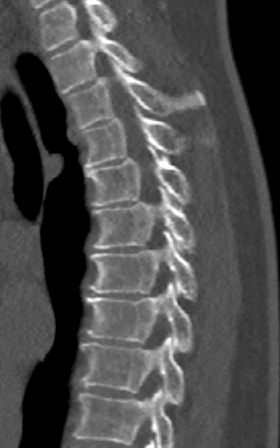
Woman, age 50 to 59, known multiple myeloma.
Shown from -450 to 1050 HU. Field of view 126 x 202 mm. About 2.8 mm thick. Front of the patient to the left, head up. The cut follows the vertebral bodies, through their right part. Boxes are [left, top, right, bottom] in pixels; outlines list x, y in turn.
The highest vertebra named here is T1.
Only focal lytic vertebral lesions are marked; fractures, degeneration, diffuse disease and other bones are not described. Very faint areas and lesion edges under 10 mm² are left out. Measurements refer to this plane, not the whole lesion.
Sagittal CT reformat of the spine, conventional reconstruction; low-dose technique without contrast.
Levels shown: T1 to T10.
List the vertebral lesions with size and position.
0.6 x 0.4 cm focal osteolytic lesion, at [163, 135, 172, 147]. 0.5 x 0.4 cm focal osteolytic lesion, at [114, 171, 123, 182].
Total: two focal osteolytic lesions.